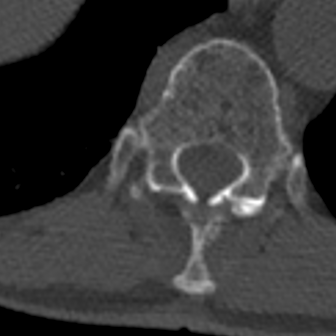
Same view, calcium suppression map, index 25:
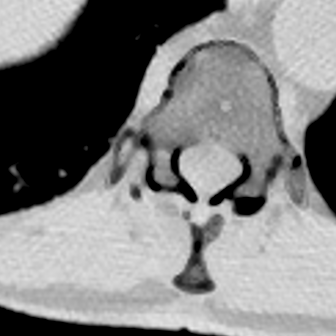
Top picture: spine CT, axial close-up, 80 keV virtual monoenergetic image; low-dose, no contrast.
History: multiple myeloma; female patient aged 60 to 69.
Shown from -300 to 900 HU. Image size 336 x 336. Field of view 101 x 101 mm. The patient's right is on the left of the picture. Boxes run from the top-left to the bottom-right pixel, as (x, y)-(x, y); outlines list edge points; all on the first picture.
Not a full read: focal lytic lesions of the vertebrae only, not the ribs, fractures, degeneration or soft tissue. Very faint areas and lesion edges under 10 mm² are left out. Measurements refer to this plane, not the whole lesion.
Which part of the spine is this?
Region: thoracic spine.
The slice cuts parts of T10 and T11.
The vertebra's cross-section is at (130, 40)-(291, 208).
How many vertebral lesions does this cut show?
Two osteolytic lesions.
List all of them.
- Osteolytic lesion, 5 mm, at (196, 52)-(210, 68).
- Osteolytic lesion, 6 mm, at (245, 62)-(258, 81).